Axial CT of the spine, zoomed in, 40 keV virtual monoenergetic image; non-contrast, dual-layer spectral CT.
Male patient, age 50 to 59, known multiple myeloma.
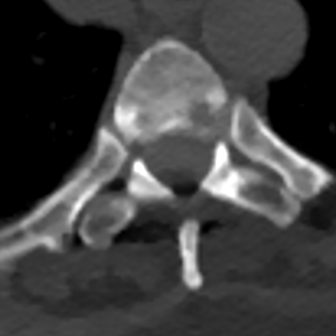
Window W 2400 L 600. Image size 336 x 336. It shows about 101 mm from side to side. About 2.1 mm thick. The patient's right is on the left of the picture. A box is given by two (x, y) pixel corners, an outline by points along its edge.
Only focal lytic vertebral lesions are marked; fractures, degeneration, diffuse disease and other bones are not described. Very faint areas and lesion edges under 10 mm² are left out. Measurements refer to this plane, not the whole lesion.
The slice lies in the thoracic spine.
The slice cuts parts of T4 and T5.
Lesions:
No focal lytic lesion is marked on this image.